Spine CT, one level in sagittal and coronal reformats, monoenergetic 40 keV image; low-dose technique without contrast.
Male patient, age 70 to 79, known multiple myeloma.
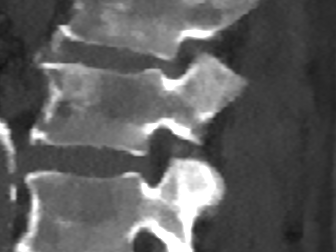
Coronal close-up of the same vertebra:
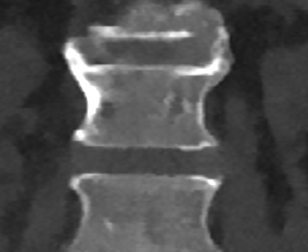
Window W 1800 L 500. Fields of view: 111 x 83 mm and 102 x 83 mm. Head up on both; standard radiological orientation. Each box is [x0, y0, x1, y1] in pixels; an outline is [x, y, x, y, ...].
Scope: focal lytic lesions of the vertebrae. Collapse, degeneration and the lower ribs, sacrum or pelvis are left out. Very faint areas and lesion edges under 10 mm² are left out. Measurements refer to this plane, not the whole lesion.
The pictures show the lumbar spine.
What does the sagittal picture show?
Focal lytic lesion, 7 mm, at [55, 100, 70, 120].
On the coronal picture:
Focal lytic lesion, 7 mm, at [101, 101, 114, 122].
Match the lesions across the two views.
Sagittal [55, 100, 70, 120] matches coronal [101, 101, 114, 122]; AP 5 mm, transverse 4 mm, craniocaudal 7 mm.